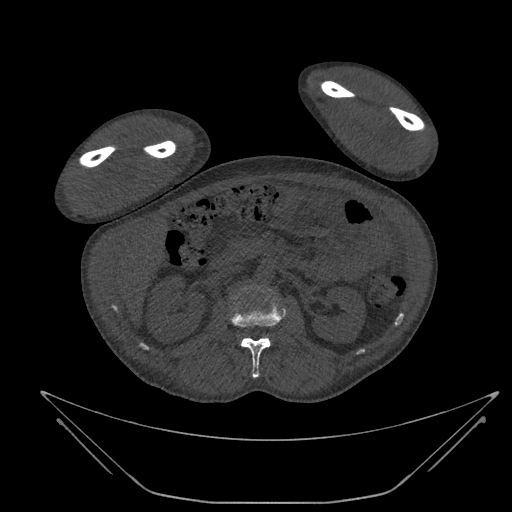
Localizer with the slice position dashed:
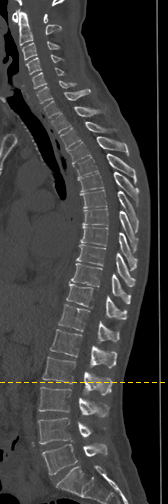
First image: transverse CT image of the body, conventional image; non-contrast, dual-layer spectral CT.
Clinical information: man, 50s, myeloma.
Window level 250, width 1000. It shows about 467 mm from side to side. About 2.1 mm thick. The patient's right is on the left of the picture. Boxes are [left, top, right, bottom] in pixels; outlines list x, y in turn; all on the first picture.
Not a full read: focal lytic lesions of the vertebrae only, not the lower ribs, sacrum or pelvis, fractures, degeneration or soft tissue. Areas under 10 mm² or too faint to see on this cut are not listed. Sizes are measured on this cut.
Level: L2.
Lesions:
No lytic lesion was outlined on this cut.